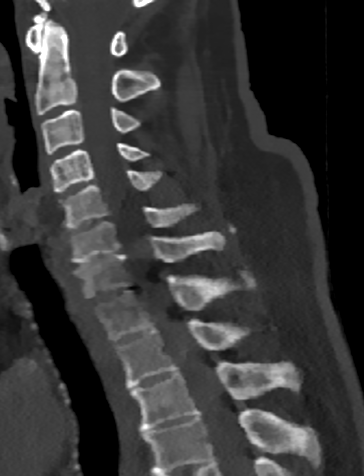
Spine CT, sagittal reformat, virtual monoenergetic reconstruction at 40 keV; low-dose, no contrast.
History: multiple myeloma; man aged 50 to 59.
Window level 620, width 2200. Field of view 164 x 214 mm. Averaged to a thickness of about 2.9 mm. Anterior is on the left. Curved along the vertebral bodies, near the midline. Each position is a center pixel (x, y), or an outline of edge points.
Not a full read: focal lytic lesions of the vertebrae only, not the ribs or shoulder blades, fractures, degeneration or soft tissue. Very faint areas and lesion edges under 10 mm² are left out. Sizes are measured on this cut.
Vertebrae in view: C1 to T5.
Recorded lesions:
Lytic lesion, 5 by 3 mm, at center (46, 83).
Summary: one lytic lesion.